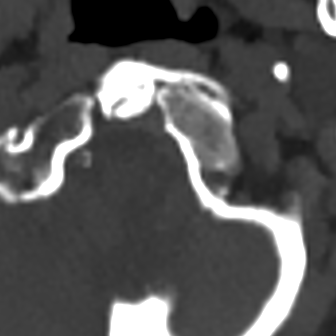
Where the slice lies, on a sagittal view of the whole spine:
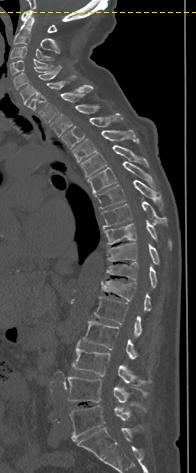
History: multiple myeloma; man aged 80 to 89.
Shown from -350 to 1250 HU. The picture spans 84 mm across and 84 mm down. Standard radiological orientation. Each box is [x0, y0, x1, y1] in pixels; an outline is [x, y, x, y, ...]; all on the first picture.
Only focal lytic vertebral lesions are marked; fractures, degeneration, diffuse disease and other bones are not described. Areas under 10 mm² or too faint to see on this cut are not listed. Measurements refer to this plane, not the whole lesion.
Top picture: spine CT, axial close-up, 40 keV virtual monoenergetic image; non-contrast, dual-layer spectral CT.
The slice passes through C1.
Vertebra: [99, 60, 231, 119].
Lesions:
No lytic lesion was outlined on this cut.